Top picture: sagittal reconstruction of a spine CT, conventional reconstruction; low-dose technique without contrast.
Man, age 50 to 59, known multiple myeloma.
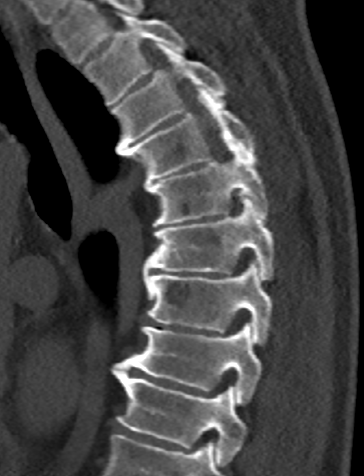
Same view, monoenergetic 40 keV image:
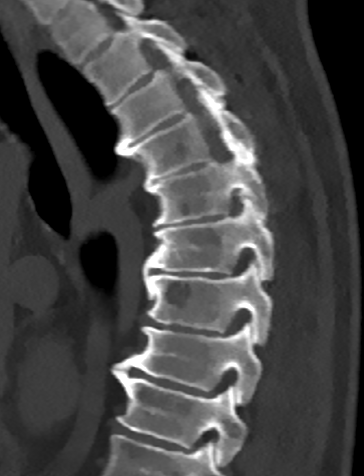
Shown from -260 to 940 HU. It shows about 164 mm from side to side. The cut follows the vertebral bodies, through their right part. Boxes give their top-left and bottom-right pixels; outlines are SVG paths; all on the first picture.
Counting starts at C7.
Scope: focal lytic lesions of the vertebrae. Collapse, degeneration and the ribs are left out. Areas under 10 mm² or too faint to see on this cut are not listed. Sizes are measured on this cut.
The image shows C7 to T10.
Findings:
[{"label": "osteolytic lesion", "size": "8 mm", "location": "x1=174 y1=143 x2=186 y2=158"},
{"label": "osteolytic lesion", "size": "5 mm", "location": "x1=182 y1=204 x2=188 y2=215"},
{"label": "osteolytic lesion", "size": "13 mm", "location": "x1=165 y1=282 x2=191 y2=307"}]